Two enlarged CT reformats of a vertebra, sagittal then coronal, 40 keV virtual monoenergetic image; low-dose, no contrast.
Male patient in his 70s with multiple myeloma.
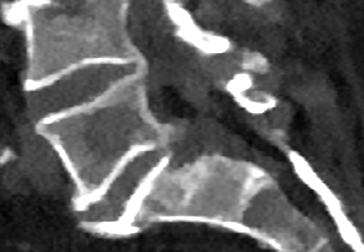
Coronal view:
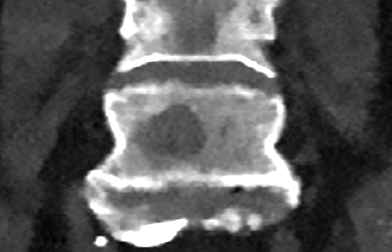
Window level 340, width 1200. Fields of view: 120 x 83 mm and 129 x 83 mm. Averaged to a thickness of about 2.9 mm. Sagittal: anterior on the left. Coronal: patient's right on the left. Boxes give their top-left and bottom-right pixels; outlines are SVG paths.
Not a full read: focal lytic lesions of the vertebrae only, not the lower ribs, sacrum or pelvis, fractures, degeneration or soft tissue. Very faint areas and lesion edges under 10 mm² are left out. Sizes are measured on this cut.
The pictures show the lumbar spine.
Centered on L5. Neighbors in view: L4.
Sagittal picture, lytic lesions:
- 12 mm focal lytic lesion, at x1=45 y1=6 x2=81 y2=17.
- 22 mm focal lytic lesion, outline M119 104H126L135 111L141 119V125L132 131L126 150L117 157L97 163L99 155L89 149L83 138L87 129L85 117L99 109Z.
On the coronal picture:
- 24 mm focal lytic lesion, outline M171 105H186L188 111L198 119L205 139L198 153H189L181 158L168 153L150 157L133 142L135 133Z.
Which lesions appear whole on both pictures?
The lesion at x1=83 y1=104 x2=141 y2=163 (sagittal) is the one at x1=133 y1=105 x2=205 y2=158 (coronal): 19 mm front to back, 24 mm side to side, 20 mm tall.